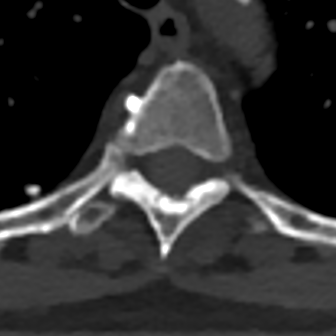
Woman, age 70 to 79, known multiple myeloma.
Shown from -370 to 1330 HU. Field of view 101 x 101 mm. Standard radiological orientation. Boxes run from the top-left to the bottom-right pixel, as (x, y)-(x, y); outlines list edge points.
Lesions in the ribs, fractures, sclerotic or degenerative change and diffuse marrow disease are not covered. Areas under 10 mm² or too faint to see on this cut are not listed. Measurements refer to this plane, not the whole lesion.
Axial CT slice, enlarged on the vertebra, monoenergetic 40 keV image; low-dose, no contrast.
The slice lies in the thoracic spine.
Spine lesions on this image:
No lytic lesion is recorded on this cut.